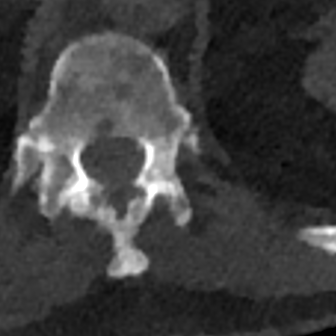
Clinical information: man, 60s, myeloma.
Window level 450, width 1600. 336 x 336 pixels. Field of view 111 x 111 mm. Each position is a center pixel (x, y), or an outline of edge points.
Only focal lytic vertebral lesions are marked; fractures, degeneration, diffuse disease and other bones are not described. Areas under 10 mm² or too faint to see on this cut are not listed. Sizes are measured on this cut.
Spine CT, axial close-up, 40 keV virtual monoenergetic image; non-contrast, dual-layer spectral CT.
The slice lies in the thoracic spine.
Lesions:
| Label | Size on this cut | Position |
|---|---|---|
| osteolytic lesion | 7 mm | seen as 2 separate areas, of which the first was measured, center (123, 92) and center (142, 64) |